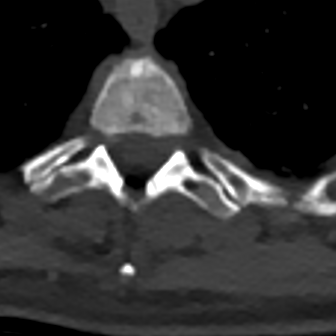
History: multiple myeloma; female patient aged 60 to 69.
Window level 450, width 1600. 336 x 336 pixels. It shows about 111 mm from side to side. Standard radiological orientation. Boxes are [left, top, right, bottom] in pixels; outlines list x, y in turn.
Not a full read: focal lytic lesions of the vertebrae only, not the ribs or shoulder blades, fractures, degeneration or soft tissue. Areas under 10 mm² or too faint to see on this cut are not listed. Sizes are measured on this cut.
Transverse CT image centered on the spine, monoenergetic 40 keV image; low-dose, no contrast.
Region: thoracic spine.
Levels in the slice: T2 and T3.
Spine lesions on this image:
No lytic lesion is recorded on this cut.